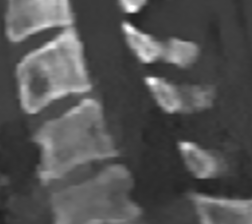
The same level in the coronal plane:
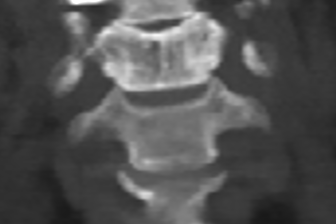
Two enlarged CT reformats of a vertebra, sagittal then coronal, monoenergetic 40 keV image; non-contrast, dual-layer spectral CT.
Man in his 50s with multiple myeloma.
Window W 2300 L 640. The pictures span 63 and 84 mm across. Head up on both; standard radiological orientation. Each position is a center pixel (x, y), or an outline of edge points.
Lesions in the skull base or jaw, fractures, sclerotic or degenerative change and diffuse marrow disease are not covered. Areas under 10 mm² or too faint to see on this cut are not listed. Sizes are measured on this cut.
Cervical spine.
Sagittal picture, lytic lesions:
0.5 x 0.4 cm lytic lesion, at center (38, 85).
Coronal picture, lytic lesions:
No focal lytic lesion is marked on this image.